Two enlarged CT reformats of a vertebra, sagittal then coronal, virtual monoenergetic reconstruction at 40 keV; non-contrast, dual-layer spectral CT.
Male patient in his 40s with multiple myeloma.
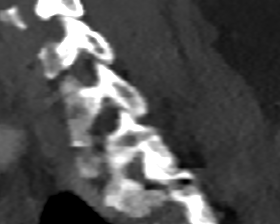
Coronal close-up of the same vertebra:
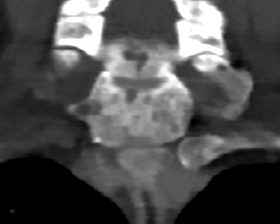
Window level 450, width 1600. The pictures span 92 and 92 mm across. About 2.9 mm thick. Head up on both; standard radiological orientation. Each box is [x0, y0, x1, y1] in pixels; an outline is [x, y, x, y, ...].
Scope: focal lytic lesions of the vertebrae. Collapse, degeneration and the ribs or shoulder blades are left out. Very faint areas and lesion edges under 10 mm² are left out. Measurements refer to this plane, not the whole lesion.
Cervical and thoracic spine.
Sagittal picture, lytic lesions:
- Focal osteolytic lesion, 6 mm, at [68, 104, 86, 118].
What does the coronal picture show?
- Focal osteolytic lesion, 5 mm, at [91, 101, 101, 114].
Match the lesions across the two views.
Sagittal [68, 104, 86, 118] matches coronal [91, 101, 101, 114]; AP 6 mm, transverse 3 mm, craniocaudal 5 mm.